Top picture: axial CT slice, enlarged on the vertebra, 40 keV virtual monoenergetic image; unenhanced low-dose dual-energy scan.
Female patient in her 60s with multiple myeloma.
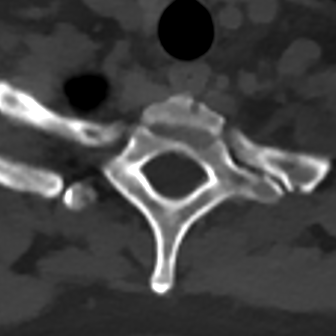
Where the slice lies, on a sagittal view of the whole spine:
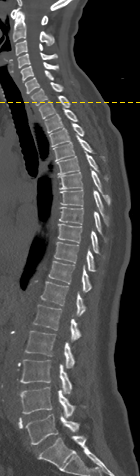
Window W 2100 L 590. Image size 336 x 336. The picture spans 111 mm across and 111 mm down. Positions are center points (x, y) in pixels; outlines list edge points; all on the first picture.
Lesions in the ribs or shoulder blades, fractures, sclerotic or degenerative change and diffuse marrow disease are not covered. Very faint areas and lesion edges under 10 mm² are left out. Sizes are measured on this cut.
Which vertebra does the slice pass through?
Levels in the slice: C7, T1 and T2.
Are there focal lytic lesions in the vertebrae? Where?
No lytic lesion is recorded on this cut.